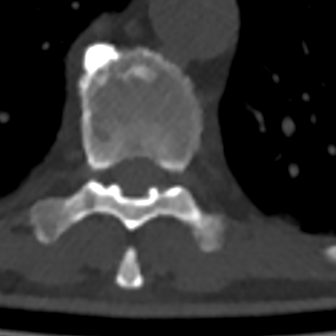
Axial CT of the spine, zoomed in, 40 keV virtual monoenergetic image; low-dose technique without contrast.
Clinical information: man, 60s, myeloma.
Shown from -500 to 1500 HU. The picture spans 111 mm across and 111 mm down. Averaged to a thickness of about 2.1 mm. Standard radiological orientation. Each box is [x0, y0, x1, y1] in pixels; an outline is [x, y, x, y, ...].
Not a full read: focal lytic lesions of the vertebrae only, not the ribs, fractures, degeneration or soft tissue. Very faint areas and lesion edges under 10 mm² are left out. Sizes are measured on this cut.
Thoracic spine.
The slice cuts parts of T9 and T10.
T10 lies at [34, 44, 223, 248].
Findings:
No lytic lesion was outlined on this cut.